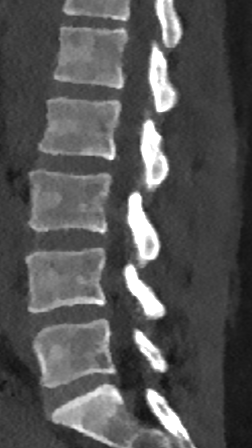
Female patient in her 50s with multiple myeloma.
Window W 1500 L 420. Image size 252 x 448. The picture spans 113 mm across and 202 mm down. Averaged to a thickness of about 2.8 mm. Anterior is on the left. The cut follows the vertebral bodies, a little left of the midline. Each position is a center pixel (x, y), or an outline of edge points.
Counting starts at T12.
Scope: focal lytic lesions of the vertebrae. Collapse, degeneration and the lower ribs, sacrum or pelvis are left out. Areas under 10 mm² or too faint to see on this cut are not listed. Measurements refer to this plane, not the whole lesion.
Sagittal CT reformat of the spine, monoenergetic 40 keV image; low-dose, no contrast.
Vertebrae in view: T12 to L5.
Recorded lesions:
Lytic lesion, 0.7 x 0.5 cm, at center (100, 360).
In all, one lytic lesion on this image.